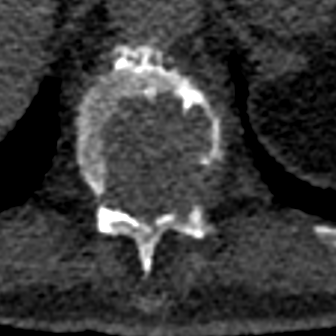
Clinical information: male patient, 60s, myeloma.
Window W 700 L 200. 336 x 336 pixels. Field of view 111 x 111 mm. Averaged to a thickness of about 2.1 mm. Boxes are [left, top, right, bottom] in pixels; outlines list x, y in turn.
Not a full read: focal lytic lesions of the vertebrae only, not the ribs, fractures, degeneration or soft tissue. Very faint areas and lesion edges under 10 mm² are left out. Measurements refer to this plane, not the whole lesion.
Spine CT, axial close-up, conventional reconstruction; non-contrast, dual-layer spectral CT.
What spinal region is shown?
Thoracic spine.
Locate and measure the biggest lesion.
Osteolytic lesion, 38 x 28 mm, outline [161, 93, 179, 100, 182, 115, 202, 108, 208, 117, 209, 146, 197, 151, 192, 161, 202, 167, 205, 177, 188, 181, 169, 169, 133, 166, 110, 174, 100, 152, 100, 133, 109, 118, 121, 112, 118, 100, 137, 97, 152, 104]; attenuation near 40 HU.